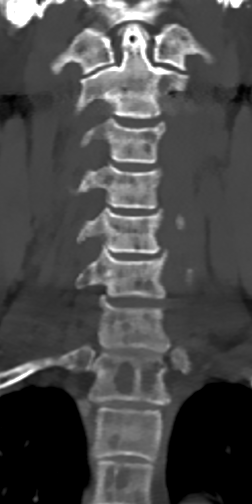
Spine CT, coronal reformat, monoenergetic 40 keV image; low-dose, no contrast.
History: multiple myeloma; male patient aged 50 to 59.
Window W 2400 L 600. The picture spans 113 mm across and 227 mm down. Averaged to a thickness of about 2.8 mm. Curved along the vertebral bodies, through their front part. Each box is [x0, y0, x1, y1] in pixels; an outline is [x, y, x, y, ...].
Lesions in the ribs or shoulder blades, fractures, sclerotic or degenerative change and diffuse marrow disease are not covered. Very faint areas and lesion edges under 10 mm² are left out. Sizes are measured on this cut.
Vertebrae in view: C1 to T3.
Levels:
C1: [54, 24, 197, 72]; C2: [75, 27, 187, 118]; C3: [81, 118, 165, 163]; C4: [78, 166, 160, 208]; C5: [77, 208, 182, 253]; C6: [75, 250, 190, 298]; C7: [97, 297, 170, 351]; T1: [89, 354, 169, 404]; T2: [91, 408, 162, 460]; T3: [92, 461, 152, 503]
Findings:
- Focal lytic lesion, 0.5 x 0.3 cm, at [161, 76, 170, 83].
- Focal lytic lesion, 0.6 x 0.4 cm, at [141, 132, 154, 140].
- Focal lytic lesion, 0.8 x 0.3 cm, at [134, 282, 150, 288].
- Focal lytic lesion, 1.4 x 0.9 cm, seen as 2 separate areas, of which the first was measured, [114, 363, 133, 392] and [143, 362, 160, 391].
- Focal lytic lesion, 0.5 x 0.4 cm, at [108, 437, 117, 446].
- Focal lytic lesion, 1.0 x 0.6 cm, at [116, 468, 129, 487].